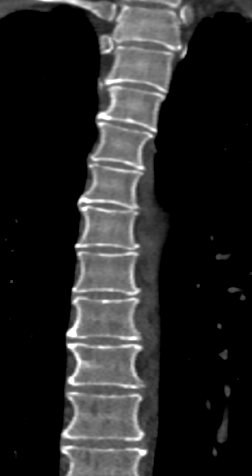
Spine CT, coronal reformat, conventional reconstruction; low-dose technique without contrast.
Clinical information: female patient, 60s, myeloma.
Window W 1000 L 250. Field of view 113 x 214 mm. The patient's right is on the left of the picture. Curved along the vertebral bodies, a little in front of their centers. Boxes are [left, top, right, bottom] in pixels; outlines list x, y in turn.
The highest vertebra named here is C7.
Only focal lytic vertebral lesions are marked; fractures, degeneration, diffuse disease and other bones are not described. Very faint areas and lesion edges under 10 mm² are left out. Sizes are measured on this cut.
Vertebrae in view: C7 to T11.
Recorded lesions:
5 by 3 mm lytic lesion, at [110, 323, 120, 329]. 7 by 4 mm lytic lesion, at [90, 401, 98, 415].
Summary: two lytic lesions. The largest measures 7 by 4 mm.